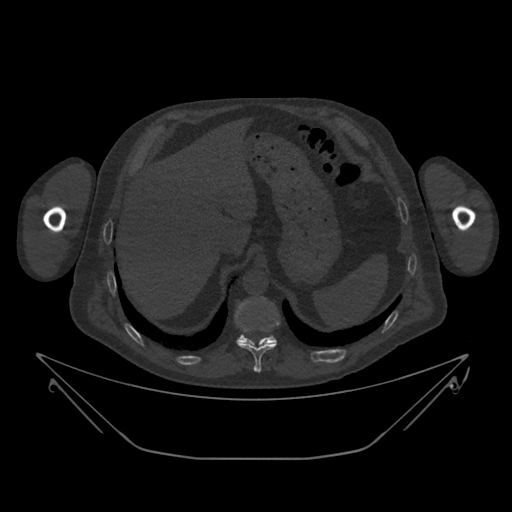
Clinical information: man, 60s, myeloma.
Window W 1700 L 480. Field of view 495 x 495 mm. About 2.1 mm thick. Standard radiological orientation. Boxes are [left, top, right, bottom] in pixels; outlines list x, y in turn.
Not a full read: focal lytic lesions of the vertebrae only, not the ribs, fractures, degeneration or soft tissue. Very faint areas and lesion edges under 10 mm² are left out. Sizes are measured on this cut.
CT, axial slice, full field of view, conventional image; unenhanced low-dose dual-energy scan.
Thoracic spine.
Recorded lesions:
No focal lytic lesion is marked on this image.